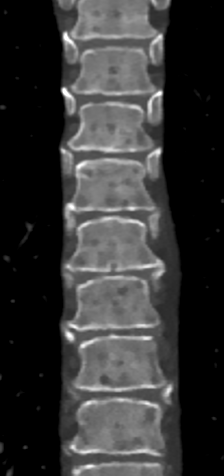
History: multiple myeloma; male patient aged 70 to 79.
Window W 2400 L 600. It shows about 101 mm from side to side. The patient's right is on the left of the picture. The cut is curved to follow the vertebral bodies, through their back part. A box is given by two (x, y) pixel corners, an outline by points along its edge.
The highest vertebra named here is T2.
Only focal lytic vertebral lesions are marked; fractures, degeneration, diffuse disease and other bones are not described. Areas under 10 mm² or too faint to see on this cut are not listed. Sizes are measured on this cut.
Spine CT, coronal reformat, monoenergetic 40 keV image; low-dose technique without contrast.
The image shows T2 to T10.
Recorded lesions:
[{"label": "osteolytic lesion", "size": "5 mm", "location": "(100, 375)-(110, 383)"},
{"label": "osteolytic lesion", "size": "5 mm", "location": "(78, 426)-(84, 435)"}]